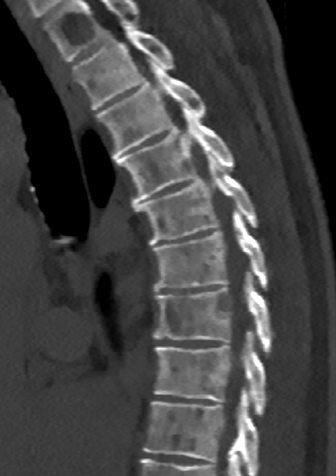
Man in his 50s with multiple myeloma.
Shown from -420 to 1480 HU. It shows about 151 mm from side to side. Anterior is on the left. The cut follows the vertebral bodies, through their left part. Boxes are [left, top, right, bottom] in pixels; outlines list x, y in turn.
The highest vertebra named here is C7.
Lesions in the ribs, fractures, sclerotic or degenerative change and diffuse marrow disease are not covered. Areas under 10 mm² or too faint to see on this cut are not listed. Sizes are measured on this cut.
Spine CT, sagittal reformat, virtual monoenergetic reconstruction at 40 keV; low-dose technique without contrast.
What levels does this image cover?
The image shows C7 to T10.
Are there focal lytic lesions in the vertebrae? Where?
- 16 x 13 mm focal osteolytic lesion, at [62, 14, 92, 44].
- 14 x 11 mm focal osteolytic lesion, at [140, 161, 164, 192].
- 5 x 3 mm focal osteolytic lesion, at [182, 161, 190, 170].
- 13 x 6 mm focal osteolytic lesion, at [165, 304, 178, 332].
- 7 x 4 mm focal osteolytic lesion, at [218, 295, 227, 309].
- 7 x 4 mm focal osteolytic lesion, at [171, 435, 180, 449].
- 6 x 3 mm focal osteolytic lesion, at [188, 439, 195, 449].